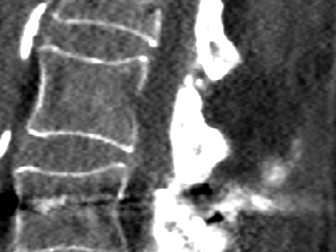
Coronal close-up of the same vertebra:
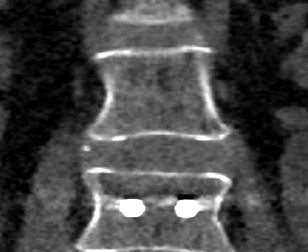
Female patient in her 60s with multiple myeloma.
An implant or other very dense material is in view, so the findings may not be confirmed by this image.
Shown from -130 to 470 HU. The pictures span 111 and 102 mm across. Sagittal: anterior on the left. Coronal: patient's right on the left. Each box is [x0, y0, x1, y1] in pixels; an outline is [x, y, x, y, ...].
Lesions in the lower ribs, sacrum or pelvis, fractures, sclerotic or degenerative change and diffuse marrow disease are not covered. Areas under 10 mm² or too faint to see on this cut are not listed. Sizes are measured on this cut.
Sagittal and coronal CT close-ups of one vertebra, standard (polyenergetic) image; non-contrast, dual-layer spectral CT.
Lumbar spine.
The pictures are centered on L2. Neighbors in view: L1 and L3.
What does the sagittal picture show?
Lytic lesion, 1.1 x 0.5 cm, outline [59, 67, 63, 73, 61, 78, 63, 89, 57, 98, 51, 99, 46, 93, 53, 88, 51, 82].
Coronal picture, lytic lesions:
Lytic lesion, 1.0 x 0.6 cm, at [157, 67, 177, 95].
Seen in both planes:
Sagittal [46, 67, 63, 99] matches coronal [157, 67, 177, 95]; AP 6 mm, transverse 7 mm, craniocaudal 11 mm.